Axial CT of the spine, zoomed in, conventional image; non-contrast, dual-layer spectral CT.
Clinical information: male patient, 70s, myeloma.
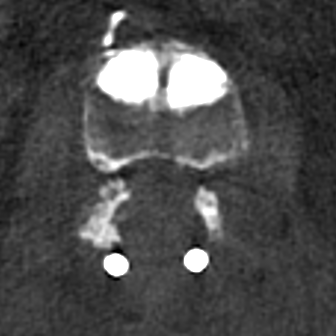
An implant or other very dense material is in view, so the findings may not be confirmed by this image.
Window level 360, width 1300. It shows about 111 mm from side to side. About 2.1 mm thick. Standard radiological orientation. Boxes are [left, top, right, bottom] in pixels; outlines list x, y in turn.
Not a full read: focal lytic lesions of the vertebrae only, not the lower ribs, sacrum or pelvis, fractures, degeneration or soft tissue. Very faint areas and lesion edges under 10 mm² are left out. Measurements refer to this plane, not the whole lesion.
The slice lies in the lumbar spine.
This is L2.
L2 lies at [81, 40, 249, 248].
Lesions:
No lytic lesion is recorded on this cut.